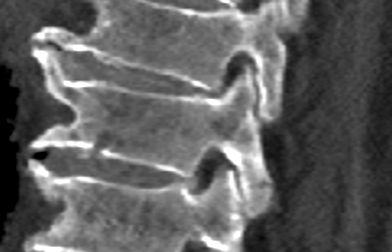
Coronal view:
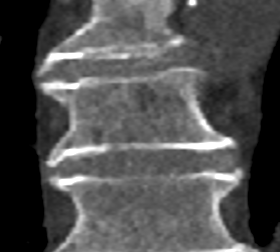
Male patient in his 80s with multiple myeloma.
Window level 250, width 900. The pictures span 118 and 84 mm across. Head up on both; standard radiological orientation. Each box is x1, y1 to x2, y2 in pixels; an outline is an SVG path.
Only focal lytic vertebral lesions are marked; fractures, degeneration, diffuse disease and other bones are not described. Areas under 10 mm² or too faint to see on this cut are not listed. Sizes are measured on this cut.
Sagittal and coronal CT close-ups of one vertebra, conventional image; unenhanced low-dose dual-energy scan.
Region: thoracic spine.
Centered on T11. Neighbors in view: T9, T10 and T12.
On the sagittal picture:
- 10 mm focal lytic lesion, outline M104 131L116 134L125 144L118 146L108 142L100 149H94L97 136Z.
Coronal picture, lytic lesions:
- 5 mm focal lytic lesion, at x1=91 y1=127 x2=101 y2=142.
- 8 mm focal lytic lesion, outline M141 85L149 87L156 94V99L148 102L145 110L138 103L135 93Z.
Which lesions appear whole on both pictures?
The lesion at x1=94 y1=131 x2=125 y2=150 (sagittal) is the one at x1=91 y1=127 x2=101 y2=142 (coronal): 9 mm front to back, 3 mm side to side, 6 mm tall.